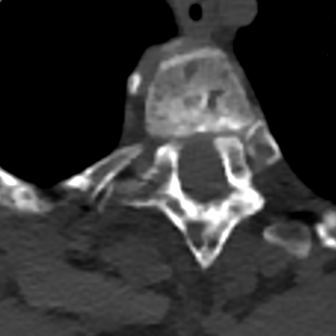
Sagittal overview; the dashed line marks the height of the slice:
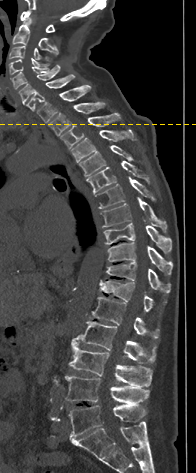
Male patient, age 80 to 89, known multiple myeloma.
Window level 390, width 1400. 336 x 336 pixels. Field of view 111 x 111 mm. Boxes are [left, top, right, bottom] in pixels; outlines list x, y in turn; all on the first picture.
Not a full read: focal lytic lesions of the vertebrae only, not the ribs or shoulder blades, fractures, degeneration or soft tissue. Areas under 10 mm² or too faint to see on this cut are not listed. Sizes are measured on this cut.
Top picture: axial CT of the spine, zoomed in, 40 keV virtual monoenergetic image; low-dose technique without contrast.
Levels in the slice: T2, T3 and T4.
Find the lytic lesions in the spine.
- Focal lytic lesion, 0.6 x 0.4 cm, at [184, 61, 197, 77].
- Focal lytic lesion, 0.7 x 0.4 cm, at [208, 90, 221, 109].